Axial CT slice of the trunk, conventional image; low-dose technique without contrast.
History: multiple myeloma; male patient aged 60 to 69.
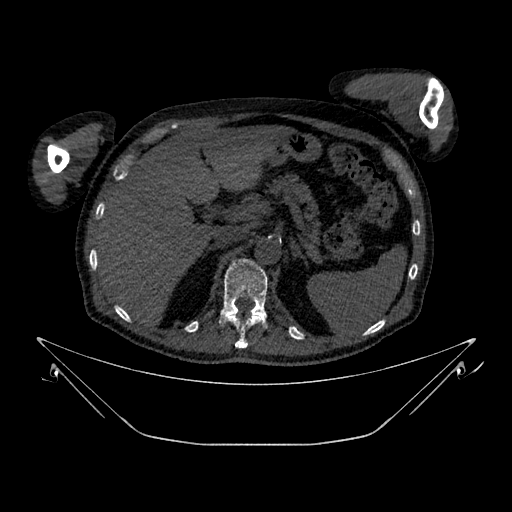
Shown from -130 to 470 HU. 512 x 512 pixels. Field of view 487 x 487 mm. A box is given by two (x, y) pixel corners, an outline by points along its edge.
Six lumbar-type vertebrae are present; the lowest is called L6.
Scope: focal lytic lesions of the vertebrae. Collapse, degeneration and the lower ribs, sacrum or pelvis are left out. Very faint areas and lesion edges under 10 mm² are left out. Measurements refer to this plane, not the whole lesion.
The slice lies in the thoracic and lumbar spine.
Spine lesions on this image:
No focal lytic lesion is marked on this image.